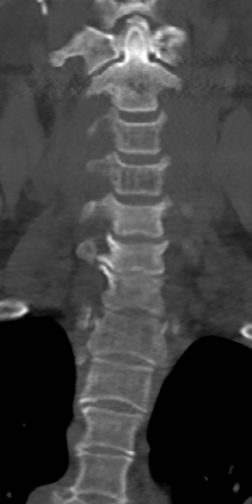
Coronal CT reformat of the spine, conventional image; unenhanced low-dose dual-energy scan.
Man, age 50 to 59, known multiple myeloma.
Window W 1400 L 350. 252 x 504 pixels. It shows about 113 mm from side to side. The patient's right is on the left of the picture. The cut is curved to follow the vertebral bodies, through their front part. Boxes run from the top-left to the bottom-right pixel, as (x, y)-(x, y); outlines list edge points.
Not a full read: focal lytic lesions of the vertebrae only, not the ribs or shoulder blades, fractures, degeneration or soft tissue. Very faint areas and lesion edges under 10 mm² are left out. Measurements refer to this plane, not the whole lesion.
The image shows C1 to T5.
Recorded lesions:
Focal osteolytic lesion, 7 x 4 mm, at (131, 83)-(146, 92). 16 x 7 mm focal osteolytic lesion, at (121, 174)-(155, 188). 13 x 8 mm focal osteolytic lesion, at (136, 326)-(152, 352).
Total: three focal osteolytic lesions. Largest: 16 x 7 mm.